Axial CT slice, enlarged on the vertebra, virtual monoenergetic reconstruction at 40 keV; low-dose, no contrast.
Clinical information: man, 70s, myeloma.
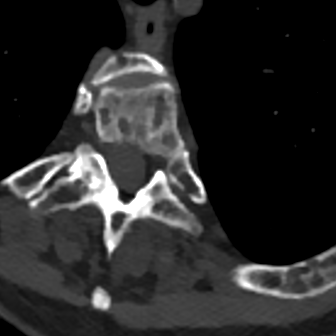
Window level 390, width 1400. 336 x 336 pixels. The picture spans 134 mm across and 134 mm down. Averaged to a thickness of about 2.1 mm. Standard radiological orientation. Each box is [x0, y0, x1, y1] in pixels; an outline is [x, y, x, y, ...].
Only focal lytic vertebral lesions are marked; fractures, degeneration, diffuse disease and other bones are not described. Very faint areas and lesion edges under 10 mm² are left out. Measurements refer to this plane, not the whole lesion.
Region: thoracic spine.
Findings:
0.4 x 0.3 cm lytic lesion, at [118, 57, 127, 65]. 0.7 x 0.4 cm lytic lesion, at [99, 108, 110, 124]. 0.7 x 0.4 cm lytic lesion, at [118, 118, 129, 133]. 1.3 x 0.5 cm lytic lesion, in 2 parts (size of the first), [152, 96, 166, 127] and [162, 133, 176, 146]. Lytic lesion, 0.8 x 0.4 cm, at [113, 213, 124, 229].
Summary: five lytic lesions. The largest measures 1.3 x 0.5 cm.